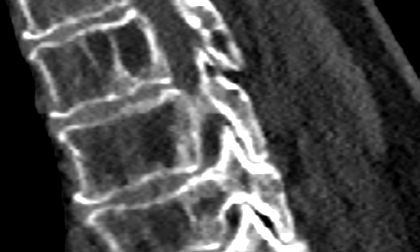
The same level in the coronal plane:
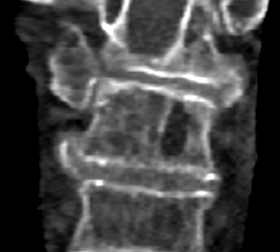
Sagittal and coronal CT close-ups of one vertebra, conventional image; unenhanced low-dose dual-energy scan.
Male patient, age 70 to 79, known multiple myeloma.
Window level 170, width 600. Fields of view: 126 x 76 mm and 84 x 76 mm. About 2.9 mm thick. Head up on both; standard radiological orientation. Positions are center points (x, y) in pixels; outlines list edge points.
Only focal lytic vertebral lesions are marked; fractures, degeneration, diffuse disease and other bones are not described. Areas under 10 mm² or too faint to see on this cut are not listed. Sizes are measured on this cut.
Thoracic spine.
Centered on T8. Neighbors in view: T6, T7, T9 and T10.
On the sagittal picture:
- 28 x 17 mm focal lytic lesion, in 2 parts (size of the first), outline (135, 20) (140, 23) (147, 45) (149, 64) (132, 74) (116, 54) (101, 90) (80, 92) (84, 81) (76, 51) (91, 55) (86, 37) (107, 33) and outline (50, 50) (59, 56) (62, 75) (71, 80) (71, 104) (63, 103) (56, 78) (43, 58).
- 6 x 4 mm focal lytic lesion, at center (219, 41).
- 16 x 10 mm focal lytic lesion, outline (96, 138) (113, 138) (111, 143) (120, 154) (127, 179) (125, 183) (111, 173) (103, 173) (100, 180) (93, 176) (89, 165) (92, 155) (89, 147).
- 19 x 11 mm focal lytic lesion, outline (171, 102) (173, 121) (168, 129) (173, 138) (173, 163) (172, 166) (165, 166) (159, 161) (148, 162) (141, 155) (138, 147) (141, 143) (138, 137) (138, 121) (145, 114).
- 14 x 12 mm focal lytic lesion, in 2 parts (size of the first), outline (170, 204) (178, 204) (182, 208) (190, 227) (182, 236) (182, 244) (175, 249) (164, 248) (158, 244) (148, 220) (149, 211) and center (142, 240).
- 11 x 6 mm focal lytic lesion, outline (216, 192) (223, 193) (225, 198) (213, 215) (193, 213) (201, 198).
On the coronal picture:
4 x 3 mm focal lytic lesion, at center (191, 37).
16 x 9 mm focal lytic lesion, outline (175, 102) (183, 105) (183, 109) (196, 125) (186, 135) (180, 153) (167, 155) (161, 151) (158, 135) (164, 131) (168, 114).
17 x 12 mm focal lytic lesion, in 2 parts (size of the first), outline (165, 202) (176, 202) (183, 211) (183, 225) (173, 241) (173, 247) (164, 249) (156, 245) (138, 244) (135, 241) (135, 231) (151, 218) (155, 210) (163, 207) and center (105, 228).
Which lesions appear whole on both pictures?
Sagittal center (156, 134) matches coronal center (177, 128); AP 11 mm, transverse 12 mm, craniocaudal 19 mm.